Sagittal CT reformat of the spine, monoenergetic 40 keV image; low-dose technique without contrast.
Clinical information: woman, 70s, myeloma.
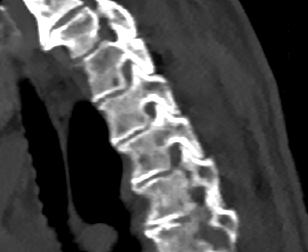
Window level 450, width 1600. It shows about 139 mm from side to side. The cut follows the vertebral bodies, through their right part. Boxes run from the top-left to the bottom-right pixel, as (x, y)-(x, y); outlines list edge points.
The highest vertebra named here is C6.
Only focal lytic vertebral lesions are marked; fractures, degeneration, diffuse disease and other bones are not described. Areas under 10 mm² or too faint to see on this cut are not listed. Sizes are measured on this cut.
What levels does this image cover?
Levels shown: C6 to T5.
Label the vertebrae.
C6: (23, 0)-(80, 45)
C7: (44, 0)-(137, 57)
T1: (83, 26)-(154, 100)
T2: (99, 65)-(179, 144)
T3: (118, 105)-(202, 184)
T4: (134, 148)-(221, 224)
T5: (147, 197)-(237, 251)
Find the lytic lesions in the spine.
- Focal lytic lesion, 5 x 4 mm, at (95, 59)-(104, 67).
- Focal lytic lesion, 6 x 4 mm, at (140, 156)-(150, 167).